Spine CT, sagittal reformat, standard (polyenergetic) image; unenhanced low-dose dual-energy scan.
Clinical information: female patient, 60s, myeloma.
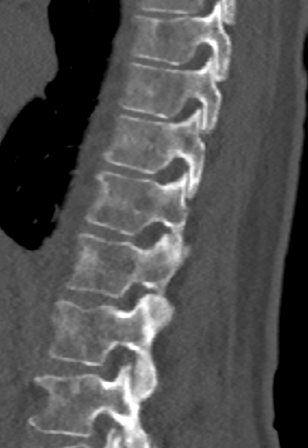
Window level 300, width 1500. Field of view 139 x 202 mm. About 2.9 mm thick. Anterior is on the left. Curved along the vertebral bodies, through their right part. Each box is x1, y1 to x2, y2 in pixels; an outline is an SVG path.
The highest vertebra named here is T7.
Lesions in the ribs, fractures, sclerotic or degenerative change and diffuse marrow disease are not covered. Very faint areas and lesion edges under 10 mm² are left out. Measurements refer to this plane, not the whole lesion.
Levels shown: T7 to L3.
Levels:
T7: x1=140 y1=0 x2=235 y2=23
T8: x1=131 y1=2 x2=230 y2=79
T9: x1=121 y1=59 x2=222 y2=131
T10: x1=104 y1=110 x2=204 y2=197
T11: x1=86 y1=171 x2=187 y2=250
T12: x1=66 y1=233 x2=189 y2=324
L1: x1=49 y1=294 x2=159 y2=400
L2: x1=27 y1=366 x2=150 y2=447
L3: x1=66 y1=429 x2=122 y2=447
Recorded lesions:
Osteolytic lesion, 8 mm, at x1=157 y1=23 x2=173 y2=41; mean about 70 HU. 10 mm osteolytic lesion, at x1=95 y1=276 x2=115 y2=289. 8 mm osteolytic lesion, at x1=87 y1=342 x2=102 y2=353. Osteolytic lesion, 6 mm, at x1=58 y1=382 x2=69 y2=387.
Summary: four osteolytic lesions.